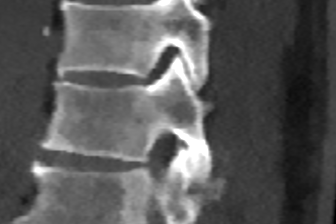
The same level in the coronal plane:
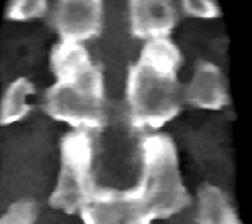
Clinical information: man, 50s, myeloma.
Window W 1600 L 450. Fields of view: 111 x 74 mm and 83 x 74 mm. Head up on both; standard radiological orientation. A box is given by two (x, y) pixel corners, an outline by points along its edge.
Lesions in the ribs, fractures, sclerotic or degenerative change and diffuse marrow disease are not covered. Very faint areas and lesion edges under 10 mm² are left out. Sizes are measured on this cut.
Sagittal and coronal CT close-ups of one vertebra, 40 keV virtual monoenergetic image; unenhanced low-dose dual-energy scan.
Region: thoracic spine.
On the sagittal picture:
[{"label": "focal osteolytic lesion", "size": "7 x 5 mm", "location": "(173, 103)-(193, 117)"}]
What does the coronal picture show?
[{"label": "focal osteolytic lesion", "size": "4 x 3 mm", "location": "(155, 5)-(163, 16)"},
{"label": "focal osteolytic lesion", "size": "7 x 5 mm", "location": "(149, 90)-(169, 104)"}]
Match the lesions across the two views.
Sagittal (173, 103)-(193, 117) matches coronal (149, 90)-(169, 104); AP 7 mm, transverse 7 mm, craniocaudal 5 mm.